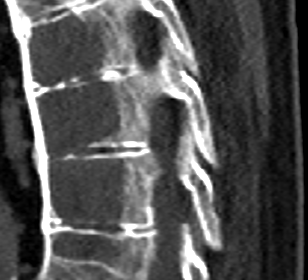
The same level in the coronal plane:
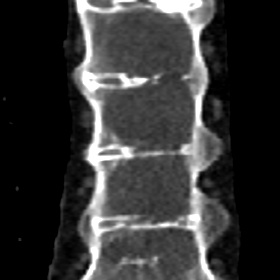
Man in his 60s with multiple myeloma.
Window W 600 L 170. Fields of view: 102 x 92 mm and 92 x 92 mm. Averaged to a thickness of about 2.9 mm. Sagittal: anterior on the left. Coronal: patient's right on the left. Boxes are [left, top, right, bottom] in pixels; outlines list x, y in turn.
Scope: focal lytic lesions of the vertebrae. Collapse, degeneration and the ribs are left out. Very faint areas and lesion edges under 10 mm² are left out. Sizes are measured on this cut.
Two enlarged CT reformats of a vertebra, sagittal then coronal, conventional image; low-dose technique without contrast.
Thoracic spine.
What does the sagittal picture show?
Focal lytic lesion, 44 x 26 mm, outline [66, 16, 99, 23, 105, 50, 93, 74, 113, 91, 120, 117, 118, 130, 87, 146, 48, 146, 41, 113, 43, 95, 84, 82, 75, 75, 45, 86, 32, 74, 32, 28]; attenuation near 20 HU. 30 x 22 mm focal lytic lesion, outline [98, 158, 123, 161, 125, 200, 119, 219, 114, 223, 67, 223, 53, 206, 50, 161]; attenuation near 20 HU. Focal lytic lesion, 22 x 9 mm, outline [62, 233, 99, 235, 109, 240, 119, 251, 116, 262, 108, 263, 98, 259, 74, 259, 56, 255, 53, 251, 53, 241]; attenuation near 10 HU.
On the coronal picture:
48 x 31 mm focal lytic lesion, outline [142, 9, 179, 19, 192, 38, 189, 71, 181, 77, 188, 80, 194, 106, 187, 142, 127, 145, 101, 119, 114, 90, 160, 79, 158, 74, 114, 72, 107, 58, 107, 29, 116, 16]; attenuation near 20 HU. Focal lytic lesion, 30 x 21 mm, outline [161, 155, 183, 156, 183, 167, 189, 173, 189, 211, 174, 219, 115, 214, 107, 203, 107, 176, 127, 161]; attenuation near 20 HU. Focal lytic lesion, partly shown, outline [163, 228, 190, 231, 198, 249, 198, 259, 192, 260, 180, 279, 160, 279, 159, 253, 147, 258, 132, 257, 129, 253, 112, 267, 106, 261, 102, 262, 101, 251, 114, 240, 127, 238, 129, 241, 132, 238, 136, 246, 141, 247, 143, 230]; attenuation near 20 HU.
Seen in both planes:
The lesion at [29, 16, 120, 146] (sagittal) is the one at [101, 9, 194, 147] (coronal): 30 mm front to back, 31 mm side to side, 46 mm tall.
Sagittal [50, 158, 125, 223] matches coronal [107, 155, 189, 219]; AP 25 mm, transverse 27 mm, craniocaudal 22 mm.